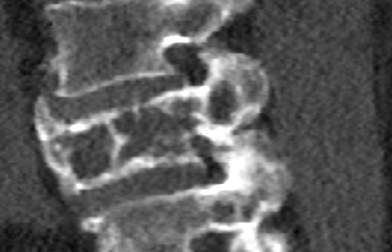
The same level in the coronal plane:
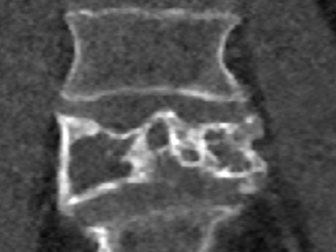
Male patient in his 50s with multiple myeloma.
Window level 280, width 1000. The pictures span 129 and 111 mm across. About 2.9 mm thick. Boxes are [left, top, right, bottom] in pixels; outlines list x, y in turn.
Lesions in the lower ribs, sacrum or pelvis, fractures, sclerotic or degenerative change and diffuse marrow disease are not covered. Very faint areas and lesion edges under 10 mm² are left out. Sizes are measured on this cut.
Sagittal and coronal CT close-ups of one vertebra, standard (polyenergetic) image; low-dose, no contrast.
The pictures show the lumbar spine.
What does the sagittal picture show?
11 x 7 mm osteolytic lesion, in 2 parts (size of the first), outline [125, 7, 132, 28, 137, 30, 137, 35, 128, 39, 122, 35, 118, 36, 116, 24, 112, 20, 112, 14, 122, 13] and [121, 48, 134, 57].
19 x 12 mm osteolytic lesion, outline [99, 125, 103, 125, 106, 131, 105, 151, 108, 155, 108, 165, 95, 176, 81, 178, 74, 170, 75, 165, 71, 159, 72, 154, 79, 147, 74, 144, 74, 141, 78, 135, 84, 135].
29 x 14 mm osteolytic lesion, outline [182, 103, 191, 106, 186, 113, 192, 124, 189, 130, 156, 133, 145, 149, 126, 159, 121, 157, 121, 152, 132, 143, 133, 138, 118, 128, 116, 120, 126, 113, 137, 120, 141, 117, 142, 109, 174, 115, 173, 107].
9 x 7 mm osteolytic lesion, outline [224, 92, 232, 108, 229, 111, 229, 118, 222, 120, 213, 115, 212, 101, 214, 97].
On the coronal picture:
24 x 17 mm osteolytic lesion, in 2 parts (size of the first), outline [99, 134, 105, 134, 108, 139, 130, 141, 118, 157, 130, 169, 121, 176, 77, 192, 77, 173, 72, 172, 72, 145, 80, 139] and outline [156, 123, 165, 127, 165, 143, 160, 145, 154, 145, 149, 141, 149, 131].
5 x 5 mm osteolytic lesion, at [122, 232, 136, 247].